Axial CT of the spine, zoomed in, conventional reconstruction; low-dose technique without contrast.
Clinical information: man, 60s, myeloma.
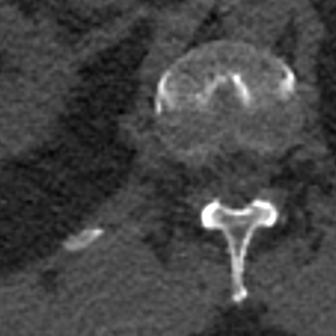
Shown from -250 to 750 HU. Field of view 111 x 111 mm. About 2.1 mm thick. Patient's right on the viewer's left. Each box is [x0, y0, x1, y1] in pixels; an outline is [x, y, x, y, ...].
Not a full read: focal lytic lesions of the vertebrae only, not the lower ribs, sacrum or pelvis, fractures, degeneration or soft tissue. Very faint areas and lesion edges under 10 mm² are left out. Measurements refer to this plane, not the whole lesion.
The slice lies in the thoracic and lumbar spine.
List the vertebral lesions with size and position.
No lytic lesion was outlined on this cut.